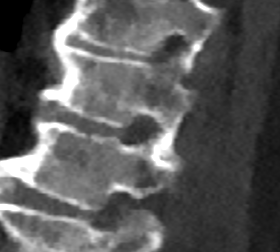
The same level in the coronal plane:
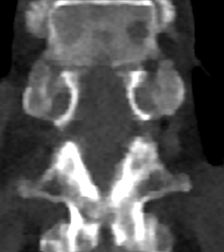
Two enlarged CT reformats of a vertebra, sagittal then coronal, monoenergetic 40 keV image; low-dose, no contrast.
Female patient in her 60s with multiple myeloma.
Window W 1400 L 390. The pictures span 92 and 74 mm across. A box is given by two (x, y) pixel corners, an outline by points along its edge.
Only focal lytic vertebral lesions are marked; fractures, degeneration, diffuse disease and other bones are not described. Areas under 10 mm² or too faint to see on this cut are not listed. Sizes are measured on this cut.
Region: thoracic and lumbar spine.
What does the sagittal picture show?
- Partly shown focal lytic lesion, outline (105, 0) (130, 0) (136, 16) (127, 22) (109, 15) (104, 30) (100, 33) (94, 14) (105, 6).
- 8 mm focal lytic lesion, at (146, 84)-(167, 105).
- 6 mm focal lytic lesion, at (140, 177)-(156, 187).
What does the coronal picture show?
8 mm focal lytic lesion, at (126, 20)-(148, 43).
8 mm focal lytic lesion, at (52, 93)-(68, 114).
5 mm focal lytic lesion, at (46, 182)-(59, 194).
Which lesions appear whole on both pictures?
The lesion at (146, 84)-(167, 105) (sagittal) is the one at (52, 93)-(68, 114) (coronal): 7 mm front to back, 5 mm side to side, 7 mm tall.
Sagittal (140, 177)-(156, 187) matches coronal (46, 182)-(59, 194); AP 5 mm, transverse 4 mm, craniocaudal 4 mm.